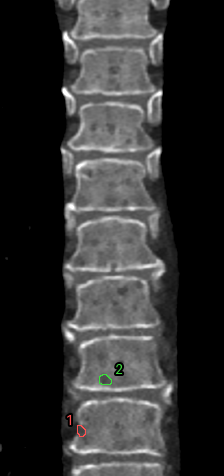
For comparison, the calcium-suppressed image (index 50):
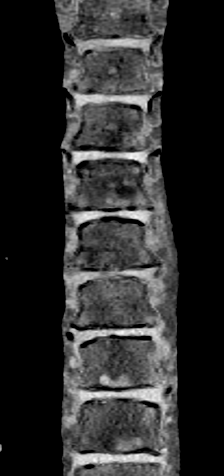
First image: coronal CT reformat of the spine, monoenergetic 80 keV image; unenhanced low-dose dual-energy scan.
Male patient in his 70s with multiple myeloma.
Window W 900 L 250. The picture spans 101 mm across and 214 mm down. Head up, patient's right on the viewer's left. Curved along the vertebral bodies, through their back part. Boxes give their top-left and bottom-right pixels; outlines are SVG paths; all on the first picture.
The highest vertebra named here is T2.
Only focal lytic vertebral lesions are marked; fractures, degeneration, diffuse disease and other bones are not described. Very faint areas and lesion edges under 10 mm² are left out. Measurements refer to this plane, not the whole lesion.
Vertebrae in view: T2 to T10.
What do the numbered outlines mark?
1. 5 mm focal lytic lesion, at x1=78 y1=426 x2=84 y2=435.
2. 5 mm focal lytic lesion, at x1=100 y1=375 x2=110 y2=383.